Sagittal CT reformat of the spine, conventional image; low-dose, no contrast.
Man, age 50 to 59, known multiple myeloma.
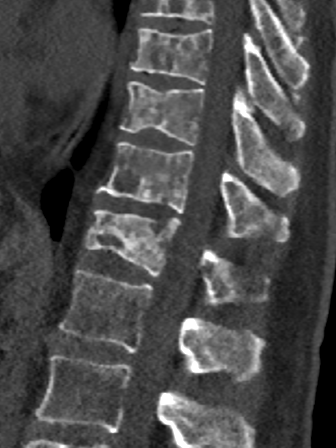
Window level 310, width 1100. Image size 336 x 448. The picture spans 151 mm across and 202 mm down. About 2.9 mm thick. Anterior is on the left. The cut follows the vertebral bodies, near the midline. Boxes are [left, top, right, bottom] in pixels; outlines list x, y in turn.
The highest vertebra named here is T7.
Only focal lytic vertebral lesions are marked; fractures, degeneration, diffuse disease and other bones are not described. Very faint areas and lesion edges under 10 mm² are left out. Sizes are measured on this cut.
Levels shown: T7 to L3.
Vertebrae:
T7: [277, 0, 304, 15]; T8: [140, 0, 308, 98]; T9: [131, 29, 304, 138]; T10: [121, 81, 297, 195]; T11: [97, 143, 289, 242]; T12: [86, 210, 269, 303]; L1: [60, 270, 263, 380]; L2: [36, 356, 254, 447]; L3: [25, 440, 106, 447]
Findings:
Osteolytic lesion, partly visible, seen as 3 separate areas, [140, 0, 156, 12], [168, 0, 182, 12] and [197, 0, 206, 12].
Osteolytic lesion, 12 by 8 mm, seen as 3 separate areas, of which the first was measured, [149, 51, 171, 69], [199, 37, 208, 49] and [183, 44, 193, 49].
Osteolytic lesion, 12 by 10 mm, at [114, 169, 139, 192].
Osteolytic lesion, 12 by 4 mm, at [97, 235, 121, 245].